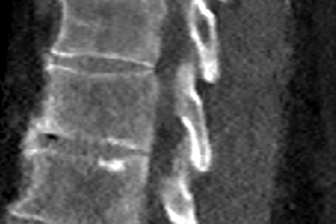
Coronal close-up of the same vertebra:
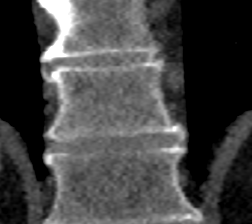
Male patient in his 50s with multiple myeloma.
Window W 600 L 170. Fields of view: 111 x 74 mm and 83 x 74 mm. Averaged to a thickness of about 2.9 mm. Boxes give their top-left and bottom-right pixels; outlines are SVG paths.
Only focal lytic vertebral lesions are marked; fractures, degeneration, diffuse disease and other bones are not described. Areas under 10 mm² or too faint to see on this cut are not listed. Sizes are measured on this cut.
Spine CT, one level in sagittal and coronal reformats, virtual monoenergetic reconstruction at 80 keV; low-dose technique without contrast.
Region: thoracic spine.
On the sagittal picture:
No lytic lesion was outlined on this cut.
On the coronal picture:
No focal lytic lesion is marked on this image.